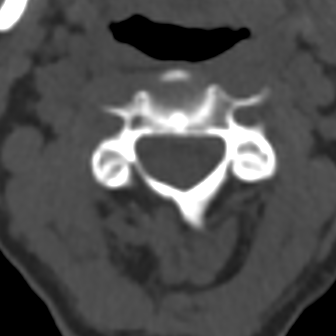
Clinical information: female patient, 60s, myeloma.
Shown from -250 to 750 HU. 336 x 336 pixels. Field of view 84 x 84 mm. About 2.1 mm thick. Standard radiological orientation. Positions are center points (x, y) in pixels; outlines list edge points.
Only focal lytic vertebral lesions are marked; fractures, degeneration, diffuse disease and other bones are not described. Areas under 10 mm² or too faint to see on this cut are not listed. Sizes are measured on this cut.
Spine CT, axial close-up, standard (polyenergetic) image; low-dose technique without contrast.
The slice lies in the cervical spine.
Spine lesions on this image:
No focal lytic lesion is marked on this image.